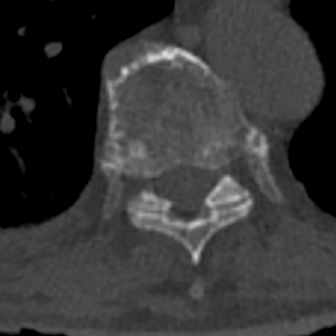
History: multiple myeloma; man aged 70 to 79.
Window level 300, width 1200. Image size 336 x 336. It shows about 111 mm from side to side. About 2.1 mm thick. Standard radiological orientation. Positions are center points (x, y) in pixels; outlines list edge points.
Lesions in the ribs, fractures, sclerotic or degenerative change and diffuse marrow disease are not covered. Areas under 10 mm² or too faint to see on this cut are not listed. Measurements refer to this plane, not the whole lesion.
Axial CT slice, enlarged on the vertebra, virtual monoenergetic reconstruction at 80 keV; low-dose technique without contrast.
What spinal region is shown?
The slice lies in the thoracic spine.
The slice cuts parts of T9 and T10.
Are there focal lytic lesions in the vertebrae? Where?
1.4 x 1.2 cm lytic lesion, outline (160, 63) (164, 63) (166, 71) (181, 72) (182, 81) (176, 87) (167, 82) (160, 94) (161, 102) (155, 103) (154, 89) (142, 78) (142, 69).